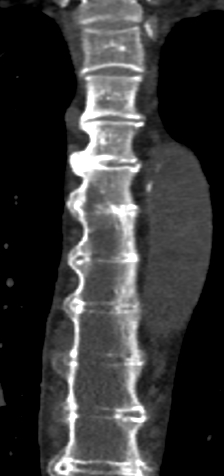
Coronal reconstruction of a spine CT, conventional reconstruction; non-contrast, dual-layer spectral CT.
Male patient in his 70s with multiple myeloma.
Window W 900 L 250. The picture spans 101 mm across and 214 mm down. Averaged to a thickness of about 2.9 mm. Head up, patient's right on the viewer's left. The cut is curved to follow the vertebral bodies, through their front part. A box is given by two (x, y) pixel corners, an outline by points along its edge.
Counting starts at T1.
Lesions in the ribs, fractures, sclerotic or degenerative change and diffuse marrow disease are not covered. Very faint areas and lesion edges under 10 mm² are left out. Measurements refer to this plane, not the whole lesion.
Vertebrae in view: T1 to T11.
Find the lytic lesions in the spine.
Osteolytic lesion, 0.9 x 0.8 cm, at (85, 186)-(104, 204). Osteolytic lesion, 1.3 x 1.2 cm, at (90, 226)-(115, 252). Osteolytic lesion, 2.2 x 1.5 cm, at (83, 263)-(117, 302). Osteolytic lesion, 2.4 x 1.9 cm, outline (92, 312) (110, 316) (112, 330) (118, 336) (120, 343) (116, 350) (110, 349) (103, 356) (80, 358) (81, 316). 2.6 x 2.0 cm osteolytic lesion, outline (82, 363) (105, 365) (120, 370) (118, 381) (121, 389) (125, 391) (120, 405) (88, 407) (79, 404) (74, 392) (74, 380) (77, 369). 2.6 x 1.9 cm osteolytic lesion, outline (81, 418) (102, 418) (117, 423) (121, 428) (125, 448) (120, 459) (79, 457) (81, 451) (77, 446) (74, 432).
Total: six osteolytic lesions.